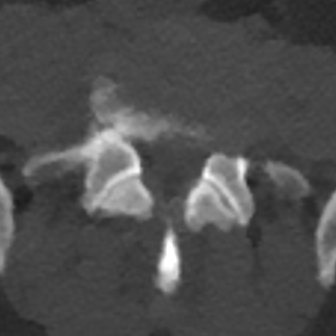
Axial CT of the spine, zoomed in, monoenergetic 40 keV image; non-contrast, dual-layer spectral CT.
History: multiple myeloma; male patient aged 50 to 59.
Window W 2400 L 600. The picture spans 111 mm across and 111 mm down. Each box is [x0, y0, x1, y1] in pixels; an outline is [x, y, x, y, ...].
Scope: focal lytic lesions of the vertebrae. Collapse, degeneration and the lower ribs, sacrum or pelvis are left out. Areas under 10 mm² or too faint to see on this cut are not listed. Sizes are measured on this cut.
Lumbar spine.
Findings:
No lytic lesion was outlined on this cut.